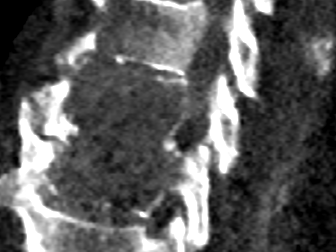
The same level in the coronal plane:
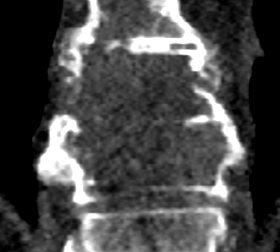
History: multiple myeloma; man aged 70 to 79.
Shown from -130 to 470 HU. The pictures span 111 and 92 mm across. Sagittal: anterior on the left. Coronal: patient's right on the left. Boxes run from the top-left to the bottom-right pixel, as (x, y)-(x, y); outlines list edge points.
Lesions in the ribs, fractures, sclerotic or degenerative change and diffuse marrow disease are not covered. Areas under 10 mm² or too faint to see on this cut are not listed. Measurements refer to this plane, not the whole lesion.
Spine CT, one level in sagittal and coronal reformats, conventional reconstruction; non-contrast, dual-layer spectral CT.
The pictures show the thoracic spine.
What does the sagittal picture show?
Partly shown focal lytic lesion, in 2 parts, (96, 0)-(132, 52) and (146, 12)-(157, 27).
51 x 36 mm focal lytic lesion, outline (81, 70) (147, 77) (180, 92) (174, 123) (160, 142) (153, 198) (140, 195) (138, 205) (120, 207) (105, 196) (78, 194) (70, 183) (57, 183) (66, 167) (84, 172) (90, 167) (87, 156) (63, 153) (81, 131) (75, 116) (84, 110) (66, 107).
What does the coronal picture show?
Partly shown focal lytic lesion, at (98, 0)-(152, 37).
55 x 45 mm focal lytic lesion, outline (85, 55) (127, 62) (186, 56) (187, 70) (199, 81) (191, 90) (202, 111) (181, 119) (182, 126) (212, 123) (226, 140) (205, 146) (188, 163) (190, 177) (174, 185) (103, 192) (108, 181) (86, 170) (93, 153) (67, 143) (69, 133) (74, 142) (82, 131) (78, 116) (89, 97) (82, 92).
5 x 4 mm focal lytic lesion, at (135, 215)-(146, 229).
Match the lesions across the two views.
The lesion at (57, 70)-(180, 207) (sagittal) is the one at (67, 55)-(226, 192) (coronal): 41 mm front to back, 53 mm side to side, 45 mm tall.